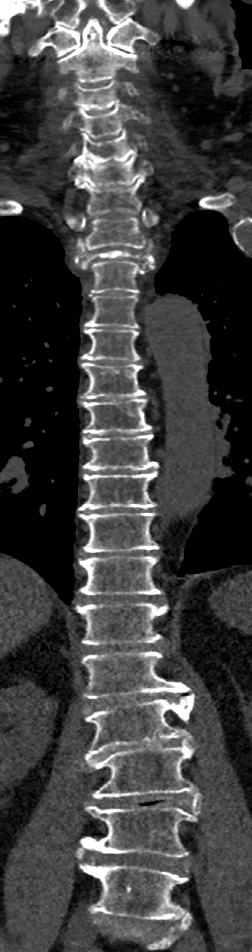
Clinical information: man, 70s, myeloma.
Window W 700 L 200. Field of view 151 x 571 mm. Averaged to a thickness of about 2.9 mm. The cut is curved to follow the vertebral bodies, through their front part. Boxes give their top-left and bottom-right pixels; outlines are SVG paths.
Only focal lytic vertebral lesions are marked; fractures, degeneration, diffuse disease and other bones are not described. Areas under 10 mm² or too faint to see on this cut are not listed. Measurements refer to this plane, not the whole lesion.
Coronal CT reformat of the spine, conventional reconstruction; unenhanced low-dose dual-energy scan.
The image shows C1 to L5.
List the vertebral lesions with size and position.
- Lytic lesion, 7 x 6 mm, at x1=86 y1=58 x2=97 y2=67.
- Lytic lesion, 9 x 6 mm, at x1=92 y1=121 x2=102 y2=134.
- Lytic lesion, 14 x 7 mm, at x1=92 y1=146 x2=114 y2=157; about 70 HU inside.
- Lytic lesion, 6 x 5 mm, at x1=111 y1=172 x2=120 y2=179.
- Lytic lesion, 14 x 4 mm, at x1=119 y1=446 x2=141 y2=454.
- Lytic lesion, 12 x 7 mm, at x1=96 y1=520 x2=114 y2=532; about 40 HU inside.
- Lytic lesion, 9 x 6 mm, at x1=116 y1=778 x2=128 y2=790; about 20 HU inside.
- Lytic lesion, 11 x 6 mm, at x1=117 y1=871 x2=126 y2=889; about 20 HU inside.